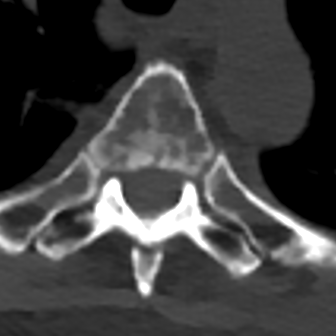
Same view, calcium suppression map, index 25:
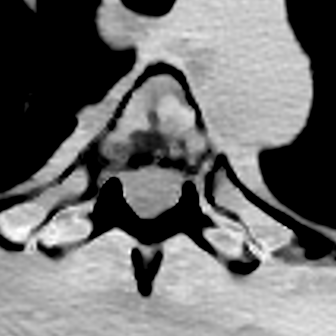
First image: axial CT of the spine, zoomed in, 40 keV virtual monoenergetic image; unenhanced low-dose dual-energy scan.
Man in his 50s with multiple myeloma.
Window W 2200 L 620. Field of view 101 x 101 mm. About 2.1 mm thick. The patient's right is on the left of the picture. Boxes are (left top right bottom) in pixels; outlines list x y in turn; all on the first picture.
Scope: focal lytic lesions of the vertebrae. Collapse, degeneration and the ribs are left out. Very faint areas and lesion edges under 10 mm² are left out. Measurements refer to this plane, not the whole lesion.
Region: thoracic spine.
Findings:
28 x 22 mm focal osteolytic lesion, outline (155 77 168 77 169 87 179 104 193 111 194 130 204 139 203 151 187 151 187 136 161 132 160 116 155 107 160 94 156 91 147 97 146 129 132 130 123 142 116 141 114 134 125 116 132 94).
Summary: one focal osteolytic lesion.